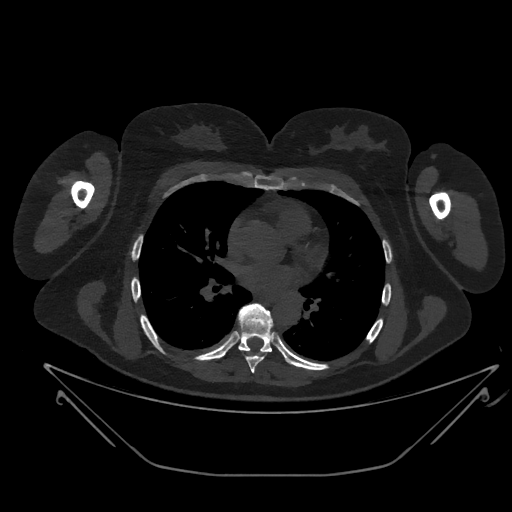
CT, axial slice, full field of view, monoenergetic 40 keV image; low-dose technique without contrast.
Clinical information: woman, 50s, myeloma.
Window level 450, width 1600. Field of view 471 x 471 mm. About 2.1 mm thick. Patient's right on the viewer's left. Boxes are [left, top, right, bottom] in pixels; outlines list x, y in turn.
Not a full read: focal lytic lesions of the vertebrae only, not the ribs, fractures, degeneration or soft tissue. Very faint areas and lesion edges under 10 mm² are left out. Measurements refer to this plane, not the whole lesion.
Region: thoracic spine.
The slice cuts parts of T7 and T8.
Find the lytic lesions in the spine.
No focal lytic lesion is marked on this image.